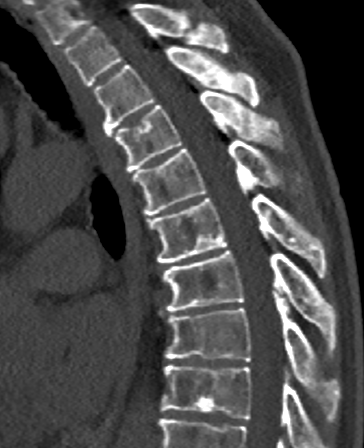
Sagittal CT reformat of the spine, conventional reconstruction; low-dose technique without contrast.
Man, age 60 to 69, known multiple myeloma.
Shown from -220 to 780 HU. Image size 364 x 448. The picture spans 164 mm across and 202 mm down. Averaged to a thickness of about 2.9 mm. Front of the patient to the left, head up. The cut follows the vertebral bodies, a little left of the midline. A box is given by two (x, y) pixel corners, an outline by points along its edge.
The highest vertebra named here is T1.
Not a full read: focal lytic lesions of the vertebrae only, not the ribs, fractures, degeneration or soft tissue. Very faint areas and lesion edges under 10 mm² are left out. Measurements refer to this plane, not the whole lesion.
Vertebrae in view: T1 to T10.
Vertebrae:
T1: (36, 0)-(87, 43)
T2: (64, 5)-(228, 85)
T3: (94, 46)-(258, 133)
T4: (116, 92)-(280, 171)
T5: (133, 140)-(278, 215)
T6: (149, 194)-(326, 276)
T7: (162, 251)-(334, 335)
T8: (166, 297)-(336, 419)
T9: (162, 367)-(315, 447)
T10: (159, 420)-(284, 447)
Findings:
| Finding | Size | Location |
|---|---|---|
| lytic lesion | 7 by 3 mm | (159, 184)-(167, 197) |
| lytic lesion | 11 by 6 mm | (181, 218)-(196, 240) |
| lytic lesion | 10 by 7 mm | (201, 271)-(216, 291) |
| lytic lesion | 7 by 4 mm | in 2 parts (size of the first), (179, 321)-(189, 334) and (184, 341)-(193, 348) |
| lytic lesion | 7 by 6 mm | in 2 parts (size of the first), (177, 375)-(190, 389) and (179, 395)-(189, 405) |